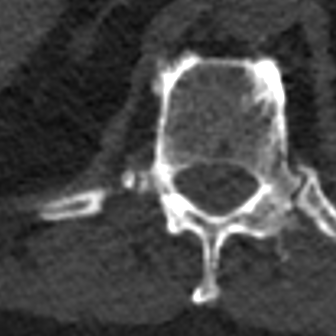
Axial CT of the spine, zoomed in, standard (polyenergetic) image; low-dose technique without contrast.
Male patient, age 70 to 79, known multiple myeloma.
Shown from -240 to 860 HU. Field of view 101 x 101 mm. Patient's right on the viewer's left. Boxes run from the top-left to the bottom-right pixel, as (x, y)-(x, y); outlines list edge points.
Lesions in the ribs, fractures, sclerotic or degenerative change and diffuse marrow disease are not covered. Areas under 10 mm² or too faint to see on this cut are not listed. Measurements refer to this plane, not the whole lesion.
Thoracic spine.
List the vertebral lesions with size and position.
No lytic lesion was outlined on this cut.